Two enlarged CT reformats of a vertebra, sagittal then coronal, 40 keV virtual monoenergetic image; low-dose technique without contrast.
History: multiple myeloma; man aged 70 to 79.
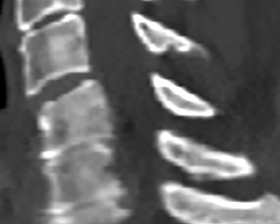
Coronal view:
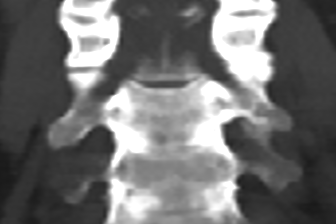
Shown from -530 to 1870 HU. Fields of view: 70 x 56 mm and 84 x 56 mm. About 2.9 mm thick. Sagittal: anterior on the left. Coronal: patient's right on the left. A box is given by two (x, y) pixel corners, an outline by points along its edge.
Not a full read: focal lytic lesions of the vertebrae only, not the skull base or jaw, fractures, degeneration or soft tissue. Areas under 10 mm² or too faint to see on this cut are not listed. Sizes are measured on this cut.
The pictures show the cervical spine.
The pictures are centered on C5. Neighbors in view: C3, C4, C6 and C7.
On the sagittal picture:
No lytic lesion was outlined on this cut.
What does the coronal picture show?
No lytic lesion was outlined on this cut.